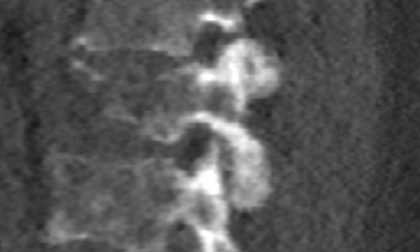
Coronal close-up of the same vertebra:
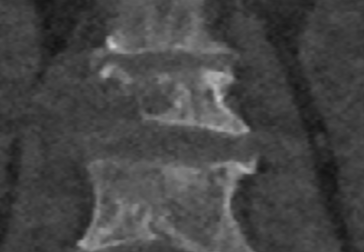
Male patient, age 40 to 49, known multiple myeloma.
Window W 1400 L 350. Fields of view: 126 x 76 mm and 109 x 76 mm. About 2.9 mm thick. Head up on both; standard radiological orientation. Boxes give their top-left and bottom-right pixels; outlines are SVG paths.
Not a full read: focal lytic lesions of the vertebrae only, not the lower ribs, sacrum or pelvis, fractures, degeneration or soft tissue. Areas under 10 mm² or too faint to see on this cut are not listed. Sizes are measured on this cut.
Two enlarged CT reformats of a vertebra, sagittal then coronal, conventional image; non-contrast, dual-layer spectral CT.
Region: lumbar spine.
Centered on L2. Neighbors in view: L1 and L3.
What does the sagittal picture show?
0.9 x 0.8 cm focal lytic lesion, at x1=132 y1=9 x2=160 y2=35; attenuation near 80 HU.
2.7 x 1.1 cm focal lytic lesion, at x1=79 y1=81 x2=166 y2=116; attenuation near 50 HU.
1.0 x 0.7 cm focal lytic lesion, at x1=125 y1=217 x2=153 y2=242; attenuation near 90 HU.
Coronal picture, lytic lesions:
- Partly shown focal lytic lesion, at x1=155 y1=0 x2=168 y2=15.
- 2.1 x 1.1 cm focal lytic lesion, at x1=106 y1=78 x2=170 y2=119; attenuation near 20 HU.
- 2.2 x 1.8 cm focal lytic lesion, outline M209 174L214 175L213 182L222 189V198L219 202V220L207 230L209 244L203 245L177 228L168 219L171 211L162 205L168 198L178 202L195 194L206 193L210 184L207 179Z; attenuation near 80 HU.
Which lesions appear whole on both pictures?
Sagittal x1=79 y1=81 x2=166 y2=116 matches coronal x1=106 y1=78 x2=170 y2=119; AP 26 mm, transverse 19 mm, craniocaudal 12 mm.